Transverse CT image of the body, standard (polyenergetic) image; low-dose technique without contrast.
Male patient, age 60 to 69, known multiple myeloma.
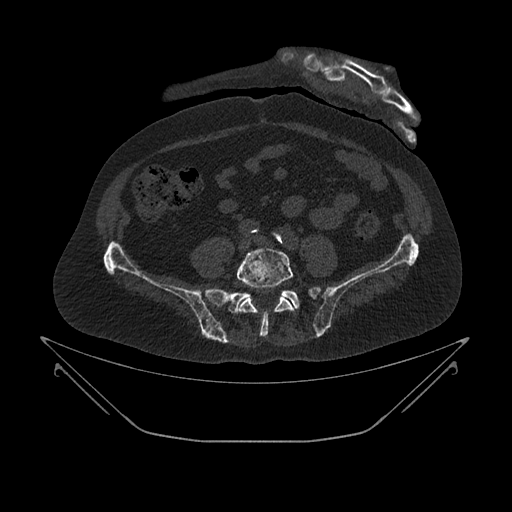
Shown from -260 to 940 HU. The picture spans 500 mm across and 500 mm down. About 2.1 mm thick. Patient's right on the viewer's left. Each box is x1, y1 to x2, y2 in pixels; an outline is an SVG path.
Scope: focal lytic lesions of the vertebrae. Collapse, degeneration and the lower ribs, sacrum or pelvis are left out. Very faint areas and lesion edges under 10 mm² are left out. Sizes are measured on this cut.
Lumbar spine.
The slice passes through L5.
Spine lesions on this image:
Lytic lesion, 5 x 4 mm, at x1=246 y1=269 x2=249 y2=273. Lytic lesion, 7 x 4 mm, at x1=254 y1=256 x2=260 y2=260. 24 x 14 mm lytic lesion, at x1=264 y1=250 x2=283 y2=268. Lytic lesion, 6 x 3 mm, at x1=264 y1=278 x2=268 y2=281.
In all, four lytic lesions on this image. The largest measures 24 x 14 mm.